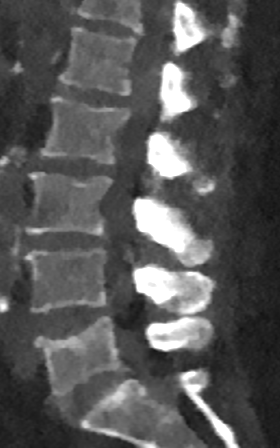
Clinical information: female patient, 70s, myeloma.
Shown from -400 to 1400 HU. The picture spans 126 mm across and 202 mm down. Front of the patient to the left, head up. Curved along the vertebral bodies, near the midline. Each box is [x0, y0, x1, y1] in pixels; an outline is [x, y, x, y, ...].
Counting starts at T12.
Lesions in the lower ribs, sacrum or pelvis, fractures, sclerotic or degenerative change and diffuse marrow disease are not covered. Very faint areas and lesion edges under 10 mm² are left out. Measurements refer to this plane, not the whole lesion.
Spine CT, sagittal reformat, monoenergetic 40 keV image; unenhanced low-dose dual-energy scan.
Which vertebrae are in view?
Vertebrae in view: T12 to L5.
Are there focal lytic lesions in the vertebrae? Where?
13 x 6 mm focal osteolytic lesion, at [32, 208, 55, 225].